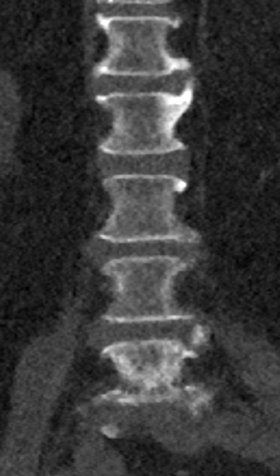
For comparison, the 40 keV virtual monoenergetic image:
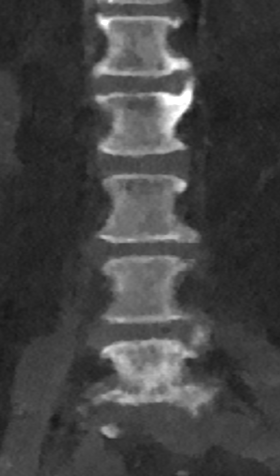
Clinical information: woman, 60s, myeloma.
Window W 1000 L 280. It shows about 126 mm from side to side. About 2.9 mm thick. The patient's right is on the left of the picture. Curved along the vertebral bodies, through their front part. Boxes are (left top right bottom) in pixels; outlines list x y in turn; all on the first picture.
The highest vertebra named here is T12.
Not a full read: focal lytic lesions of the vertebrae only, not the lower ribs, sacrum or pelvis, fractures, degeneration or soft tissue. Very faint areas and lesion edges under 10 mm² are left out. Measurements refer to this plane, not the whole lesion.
Top picture: spine CT, coronal reformat, standard (polyenergetic) image; unenhanced low-dose dual-energy scan.
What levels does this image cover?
Levels shown: T12 to L5.
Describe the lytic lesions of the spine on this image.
Osteolytic lesion, 13 x 8 mm, at (127 97 155 115).